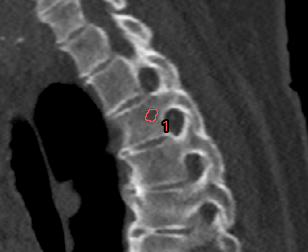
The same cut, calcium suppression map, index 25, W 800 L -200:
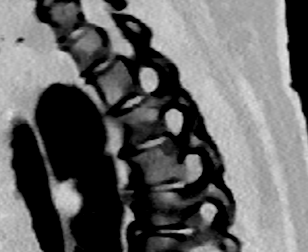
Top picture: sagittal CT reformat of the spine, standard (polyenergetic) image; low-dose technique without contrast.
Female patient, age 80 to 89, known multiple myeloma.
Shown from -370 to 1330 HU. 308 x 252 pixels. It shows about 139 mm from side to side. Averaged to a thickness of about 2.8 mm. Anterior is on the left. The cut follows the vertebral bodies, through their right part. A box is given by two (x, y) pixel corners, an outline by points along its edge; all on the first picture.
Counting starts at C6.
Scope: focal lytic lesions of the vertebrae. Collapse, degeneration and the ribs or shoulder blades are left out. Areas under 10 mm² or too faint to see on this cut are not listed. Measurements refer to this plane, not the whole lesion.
The image shows C6 to T6.
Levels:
C6: (35, 0)-(61, 19); C7: (42, 0)-(125, 43); T1: (60, 13)-(152, 77); T2: (87, 49)-(179, 115); T3: (112, 74)-(204, 152); T4: (121, 116)-(224, 191); T5: (126, 164)-(235, 232); T6: (128, 214)-(241, 251)
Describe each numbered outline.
1. 6 by 4 mm lytic lesion, at (146, 110)-(156, 120).